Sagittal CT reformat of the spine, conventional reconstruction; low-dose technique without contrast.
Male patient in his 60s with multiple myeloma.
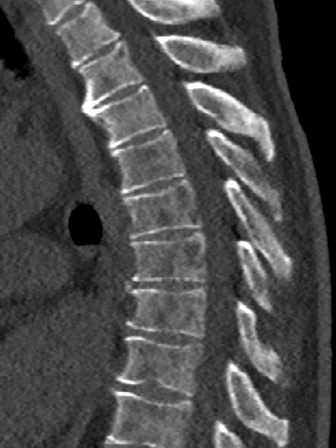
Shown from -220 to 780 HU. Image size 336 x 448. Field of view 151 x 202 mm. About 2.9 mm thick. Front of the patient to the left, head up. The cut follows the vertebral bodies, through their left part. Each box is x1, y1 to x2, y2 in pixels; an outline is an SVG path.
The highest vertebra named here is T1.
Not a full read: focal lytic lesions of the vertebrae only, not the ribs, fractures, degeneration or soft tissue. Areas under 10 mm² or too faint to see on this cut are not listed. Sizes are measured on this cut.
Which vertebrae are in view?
Levels shown: T1 to T10.
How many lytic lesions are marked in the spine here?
Ten lytic lesions.
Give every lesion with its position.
7 mm lytic lesion, at x1=101 y1=76 x2=115 y2=89.
10 mm lytic lesion, at x1=134 y1=149 x2=156 y2=161.
8 mm lytic lesion, at x1=156 y1=209 x2=171 y2=225.
10 mm lytic lesion, at x1=177 y1=187 x2=194 y2=206.
12 mm lytic lesion, at x1=151 y1=258 x2=173 y2=277.
13 mm lytic lesion, at x1=176 y1=242 x2=198 y2=264.
10 mm lytic lesion, at x1=153 y1=311 x2=170 y2=329.
10 mm lytic lesion, at x1=136 y1=360 x2=157 y2=379.
8 mm lytic lesion, at x1=138 y1=346 x2=155 y2=354.
8 mm lytic lesion, at x1=120 y1=422 x2=133 y2=434.